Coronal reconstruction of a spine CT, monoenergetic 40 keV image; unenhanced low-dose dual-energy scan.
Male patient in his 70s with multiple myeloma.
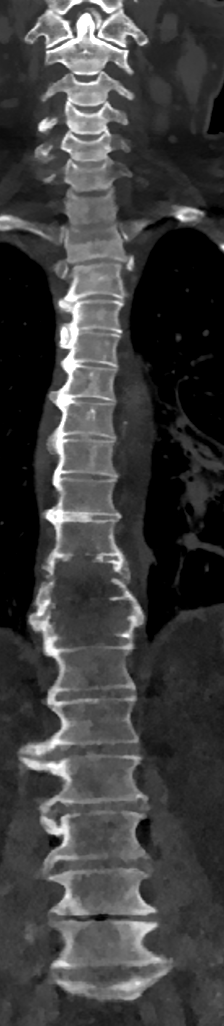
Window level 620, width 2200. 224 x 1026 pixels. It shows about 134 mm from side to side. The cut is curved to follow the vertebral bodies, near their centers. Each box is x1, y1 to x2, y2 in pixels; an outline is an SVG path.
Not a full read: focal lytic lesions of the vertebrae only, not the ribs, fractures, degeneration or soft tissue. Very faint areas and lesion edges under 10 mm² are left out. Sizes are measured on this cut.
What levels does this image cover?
The image shows C1 to L5.
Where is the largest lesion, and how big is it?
Focal osteolytic lesion, 52 x 44 mm, outline M59 562L79 566L111 564L112 571L118 574L110 581L118 586L121 594L107 598L120 603L128 601V610L123 607L121 613H110L101 622H94L76 634L63 633V625L56 630V623L49 620L51 610L56 608L51 600L57 579L54 570Z.
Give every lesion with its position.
- Focal osteolytic lesion, 52 x 44 mm, outline M59 562L79 566L111 564L112 571L118 574L110 581L118 586L121 594L107 598L120 603L128 601V610L123 607L121 613H110L101 622H94L76 634L63 633V625L56 630V623L49 620L51 610L56 608L51 600L57 579L54 570Z.
- Focal osteolytic lesion, 12 x 8 mm, at x1=82 y1=671 x2=99 y2=685.